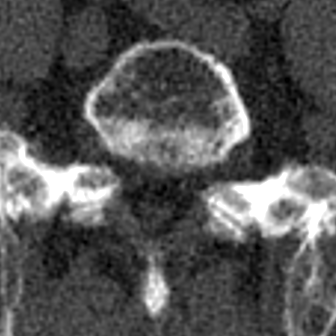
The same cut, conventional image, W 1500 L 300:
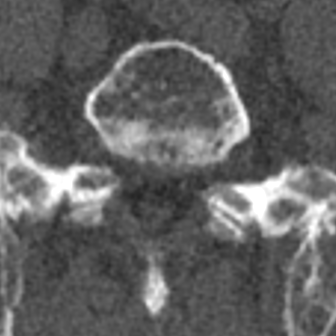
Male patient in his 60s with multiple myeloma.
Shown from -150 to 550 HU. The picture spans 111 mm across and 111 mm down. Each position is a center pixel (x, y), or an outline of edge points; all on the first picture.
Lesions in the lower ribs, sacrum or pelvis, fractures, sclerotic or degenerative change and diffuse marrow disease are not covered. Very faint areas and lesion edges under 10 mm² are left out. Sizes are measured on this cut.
First image: transverse CT image centered on the spine, 120 keV virtual monoenergetic image; non-contrast, dual-layer spectral CT.
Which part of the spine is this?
Lumbar spine.
The slice passes through L5.
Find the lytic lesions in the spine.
Focal osteolytic lesion, 4.3 x 2.0 cm, outline (165, 48) (191, 54) (219, 79) (222, 90) (206, 94) (205, 88) (200, 86) (186, 94) (168, 94) (162, 80) (146, 81) (130, 90) (131, 97) (142, 108) (141, 115) (125, 117) (121, 102) (114, 104) (108, 115) (96, 114) (100, 96) (112, 98) (131, 89) (137, 79) (134, 69) (137, 58).